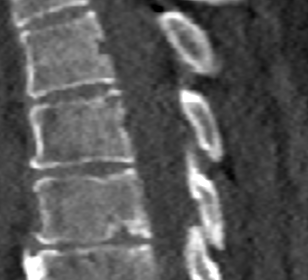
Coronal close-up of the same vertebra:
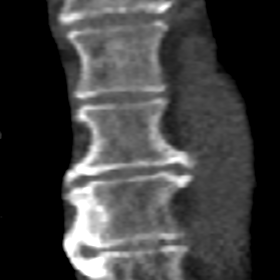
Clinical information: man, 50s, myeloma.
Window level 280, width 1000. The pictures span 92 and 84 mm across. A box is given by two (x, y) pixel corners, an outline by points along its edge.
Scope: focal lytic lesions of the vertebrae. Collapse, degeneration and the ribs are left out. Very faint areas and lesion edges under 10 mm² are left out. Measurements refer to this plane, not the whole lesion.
Two enlarged CT reformats of a vertebra, sagittal then coronal, conventional reconstruction; unenhanced low-dose dual-energy scan.
Thoracic spine.
The pictures are centered on T5. Also in view: T3, T4, T6 and T7.
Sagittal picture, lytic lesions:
12 x 5 mm lytic lesion, outline (45, 136) (48, 137) (51, 146) (58, 147) (61, 155) (71, 150) (80, 152) (80, 155) (76, 159) (58, 159) (48, 155) (43, 142).
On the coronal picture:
5 x 4 mm lytic lesion, at (93, 42)-(105, 56).
9 x 4 mm lytic lesion, at (109, 138)-(131, 160).
5 x 3 mm lytic lesion, at (136, 192)-(147, 208).
Partly shown lytic lesion, at (132, 264)-(154, 279).
4 x 4 mm lytic lesion, at (152, 252)-(166, 264).
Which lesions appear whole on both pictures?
The lesion at (43, 136)-(80, 159) (sagittal) is the one at (109, 138)-(131, 160) (coronal): 11 mm front to back, 7 mm side to side, 7 mm tall.